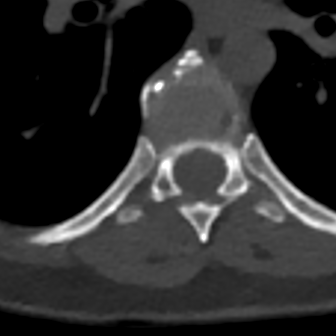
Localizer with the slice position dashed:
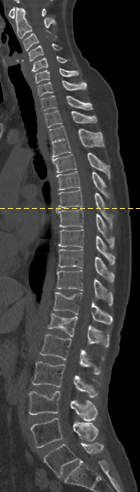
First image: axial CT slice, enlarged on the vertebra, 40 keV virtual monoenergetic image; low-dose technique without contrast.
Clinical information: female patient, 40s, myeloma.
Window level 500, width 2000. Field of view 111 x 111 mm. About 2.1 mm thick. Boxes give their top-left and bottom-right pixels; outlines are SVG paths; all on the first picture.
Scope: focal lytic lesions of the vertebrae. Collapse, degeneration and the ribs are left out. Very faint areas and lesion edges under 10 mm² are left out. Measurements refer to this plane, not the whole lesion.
Levels in the slice: T7 and T8.
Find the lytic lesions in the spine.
No lytic lesion is recorded on this cut.